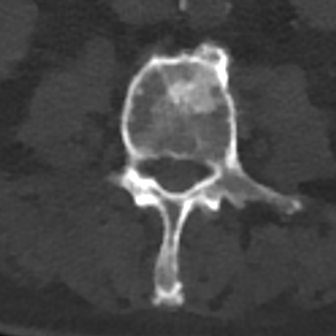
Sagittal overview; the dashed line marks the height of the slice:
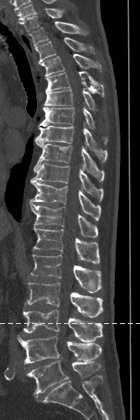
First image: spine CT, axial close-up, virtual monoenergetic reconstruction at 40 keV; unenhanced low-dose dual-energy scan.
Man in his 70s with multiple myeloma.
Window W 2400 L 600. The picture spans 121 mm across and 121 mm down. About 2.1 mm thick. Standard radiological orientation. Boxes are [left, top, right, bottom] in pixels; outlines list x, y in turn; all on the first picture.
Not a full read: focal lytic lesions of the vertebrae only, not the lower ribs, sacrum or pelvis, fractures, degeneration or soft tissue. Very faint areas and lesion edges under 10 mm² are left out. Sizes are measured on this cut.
Level: L3.
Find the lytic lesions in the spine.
Focal lytic lesion, 2.4 x 1.0 cm, outline [154, 73, 158, 73, 164, 81, 165, 92, 154, 96, 154, 103, 149, 109, 151, 120, 143, 131, 134, 134, 128, 128, 128, 123, 136, 120, 133, 114, 135, 105, 133, 99, 144, 93, 142, 85, 144, 82, 148, 83, 150, 76].
In all, one focal lytic lesion on this image.